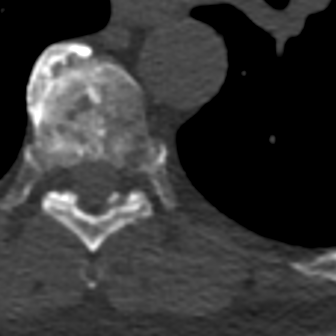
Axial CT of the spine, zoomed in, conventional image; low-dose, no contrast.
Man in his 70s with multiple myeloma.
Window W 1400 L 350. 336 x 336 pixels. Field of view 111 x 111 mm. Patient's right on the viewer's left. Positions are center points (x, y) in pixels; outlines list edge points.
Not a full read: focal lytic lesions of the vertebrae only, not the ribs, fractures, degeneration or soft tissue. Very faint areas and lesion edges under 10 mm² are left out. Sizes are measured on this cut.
The slice lies in the thoracic spine.
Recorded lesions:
12 x 5 mm lytic lesion, at center (134, 151); about 40 HU inside.
Total: one lytic lesion.